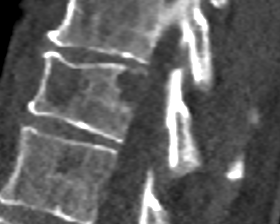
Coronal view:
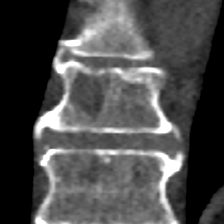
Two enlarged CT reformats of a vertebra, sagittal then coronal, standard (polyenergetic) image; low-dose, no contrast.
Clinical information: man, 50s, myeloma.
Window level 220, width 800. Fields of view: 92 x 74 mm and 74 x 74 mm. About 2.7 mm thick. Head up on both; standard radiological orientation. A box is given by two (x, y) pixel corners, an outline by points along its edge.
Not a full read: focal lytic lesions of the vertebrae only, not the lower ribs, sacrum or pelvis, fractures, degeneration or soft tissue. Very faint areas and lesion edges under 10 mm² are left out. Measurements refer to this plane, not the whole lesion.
Region: thoracic spine.
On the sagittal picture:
Partly visible osteolytic lesion, at (81, 0)-(96, 26). Osteolytic lesion, 1.5 x 1.3 cm, at (48, 62)-(88, 106). 0.9 x 0.6 cm osteolytic lesion, at (56, 151)-(81, 173).
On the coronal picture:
Osteolytic lesion, 1.5 x 1.1 cm, at (71, 73)-(104, 115). 1.0 x 0.6 cm osteolytic lesion, at (80, 159)-(108, 183). Osteolytic lesion, 0.6 x 0.3 cm, at (132, 164)-(143, 181).
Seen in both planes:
Sagittal (48, 62)-(88, 106) matches coronal (71, 73)-(104, 115); AP 13 mm, transverse 11 mm, craniocaudal 15 mm.
The lesion at (56, 151)-(81, 173) (sagittal) is the one at (80, 159)-(108, 183) (coronal): 8 mm front to back, 9 mm side to side, 8 mm tall.